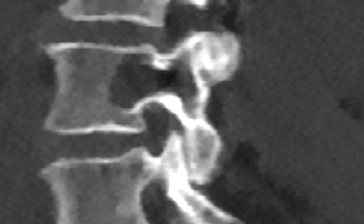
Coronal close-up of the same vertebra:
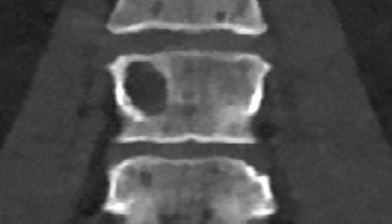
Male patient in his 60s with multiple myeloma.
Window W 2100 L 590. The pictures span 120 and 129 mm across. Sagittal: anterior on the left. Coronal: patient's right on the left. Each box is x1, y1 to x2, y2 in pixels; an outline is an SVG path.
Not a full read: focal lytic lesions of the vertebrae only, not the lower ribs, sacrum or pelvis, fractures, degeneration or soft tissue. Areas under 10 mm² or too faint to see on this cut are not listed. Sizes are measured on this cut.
Two enlarged CT reformats of a vertebra, sagittal then coronal, 40 keV virtual monoenergetic image; non-contrast, dual-layer spectral CT.
The pictures show the lumbar spine.
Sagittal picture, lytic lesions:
29 mm lytic lesion, outline M131 54L140 56L139 62L153 70L188 72L192 76L195 93L185 100L176 91L168 89L146 93L129 107L114 105L108 99L110 83L116 68Z. Lytic lesion, 6 mm, in 2 parts (size of the first), x1=131 y1=162 x2=142 y2=178 and x1=101 y1=165 x2=115 y2=176.
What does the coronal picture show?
19 mm lytic lesion, at x1=125 y1=62 x2=165 y2=115. Lytic lesion, 6 mm, at x1=140 y1=171 x2=151 y2=186. Partly shown lytic lesion, at x1=157 y1=214 x2=187 y2=223.
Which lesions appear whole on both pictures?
The lesion at x1=108 y1=54 x2=195 y2=107 (sagittal) is the one at x1=125 y1=62 x2=165 y2=115 (coronal): 29 mm front to back, 13 mm side to side, 18 mm tall.